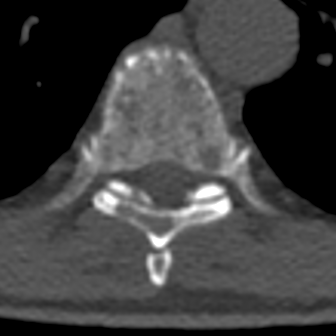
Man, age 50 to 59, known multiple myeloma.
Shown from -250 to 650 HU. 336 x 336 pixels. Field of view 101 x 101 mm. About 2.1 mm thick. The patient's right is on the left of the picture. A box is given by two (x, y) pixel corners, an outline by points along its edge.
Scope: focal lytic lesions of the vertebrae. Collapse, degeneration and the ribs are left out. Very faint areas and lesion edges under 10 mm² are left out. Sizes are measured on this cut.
Spine CT, axial close-up, 80 keV virtual monoenergetic image; unenhanced low-dose dual-energy scan.
Region: thoracic spine.
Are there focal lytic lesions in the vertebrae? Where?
- Lytic lesion, 7 by 5 mm, at (116, 101)-(135, 120).
- Lytic lesion, 4 by 3 mm, at (117, 205)-(130, 216).
- Lytic lesion, 10 by 5 mm, at (139, 217)-(172, 234).
- Lytic lesion, 9 by 5 mm, outline (178, 61) (183, 76) (192, 80) (186, 91) (176, 87) (177, 79) (171, 75) (171, 68).
- Lytic lesion, 5 by 3 mm, at (190, 122)-(203, 136).
- Lytic lesion, 8 by 5 mm, at (196, 149)-(219, 166).